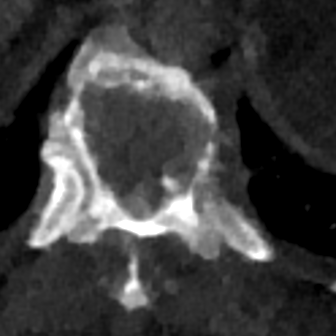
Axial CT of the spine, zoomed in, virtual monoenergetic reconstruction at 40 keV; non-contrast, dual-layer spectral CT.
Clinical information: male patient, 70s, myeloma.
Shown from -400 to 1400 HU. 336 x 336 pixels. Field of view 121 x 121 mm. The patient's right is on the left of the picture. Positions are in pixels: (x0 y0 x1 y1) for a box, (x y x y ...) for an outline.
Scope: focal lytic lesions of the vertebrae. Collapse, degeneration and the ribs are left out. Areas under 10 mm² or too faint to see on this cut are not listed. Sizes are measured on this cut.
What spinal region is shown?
Region: thoracic spine.
Levels in the slice: T10, T11 and T12.
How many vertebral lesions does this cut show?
One lytic lesion.
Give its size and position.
- 38 x 30 mm lytic lesion, in 2 parts (size of the first), outline (105 88 120 107 132 112 129 137 136 125 149 133 153 125 156 137 166 129 174 129 180 137 183 149 162 165 160 177 149 171 119 171 107 181 101 177 103 160 92 151 84 125 100 129 100 95) and (81 91 97 120).